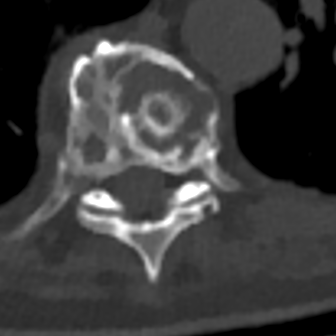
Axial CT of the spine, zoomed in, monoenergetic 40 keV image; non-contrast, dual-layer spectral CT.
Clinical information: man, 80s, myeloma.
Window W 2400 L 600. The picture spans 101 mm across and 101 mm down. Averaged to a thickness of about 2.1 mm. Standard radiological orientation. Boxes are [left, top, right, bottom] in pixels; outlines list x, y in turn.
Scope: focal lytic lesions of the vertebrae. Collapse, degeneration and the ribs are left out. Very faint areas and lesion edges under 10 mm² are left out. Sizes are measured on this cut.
The slice lies in the thoracic spine.
Vertebra: [67, 42, 216, 278].
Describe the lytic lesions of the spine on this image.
- 0.6 x 0.5 cm focal lytic lesion, at [77, 81, 92, 99].
- 0.9 x 0.7 cm focal lytic lesion, outline [91, 134, 105, 144, 105, 156, 100, 161, 83, 159, 83, 145].
- 3.2 x 2.3 cm focal lytic lesion, in 2 parts (size of the first), outline [141, 61, 175, 71, 205, 94, 202, 128, 187, 134, 195, 143, 189, 154, 177, 143, 159, 151, 147, 145, 139, 134, 140, 130, 146, 130, 163, 139, 177, 131, 184, 121, 184, 111, 181, 102, 169, 93, 148, 91, 141, 95, 136, 112, 119, 111, 122, 77] and outline [123, 55, 130, 55, 131, 59, 120, 67, 111, 79, 107, 79, 107, 61].